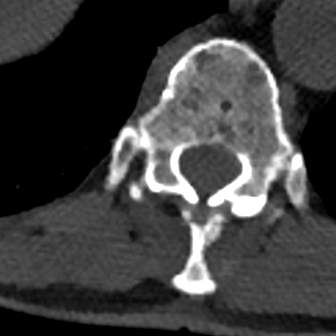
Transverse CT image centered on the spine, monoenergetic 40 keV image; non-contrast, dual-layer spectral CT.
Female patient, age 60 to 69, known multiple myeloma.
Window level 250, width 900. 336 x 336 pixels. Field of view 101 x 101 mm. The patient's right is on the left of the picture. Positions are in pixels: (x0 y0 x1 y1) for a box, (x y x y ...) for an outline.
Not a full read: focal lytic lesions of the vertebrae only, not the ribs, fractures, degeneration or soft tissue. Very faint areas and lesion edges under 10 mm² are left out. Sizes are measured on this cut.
Thoracic spine.
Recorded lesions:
Focal lytic lesion, 5 by 4 mm, at (196 52 210 68).
Focal lytic lesion, 6 by 4 mm, at (245 62 258 81).